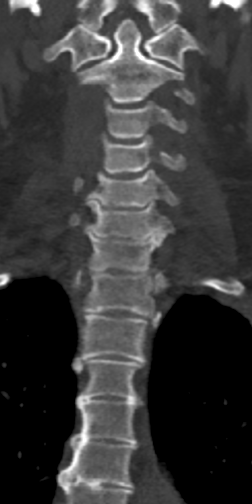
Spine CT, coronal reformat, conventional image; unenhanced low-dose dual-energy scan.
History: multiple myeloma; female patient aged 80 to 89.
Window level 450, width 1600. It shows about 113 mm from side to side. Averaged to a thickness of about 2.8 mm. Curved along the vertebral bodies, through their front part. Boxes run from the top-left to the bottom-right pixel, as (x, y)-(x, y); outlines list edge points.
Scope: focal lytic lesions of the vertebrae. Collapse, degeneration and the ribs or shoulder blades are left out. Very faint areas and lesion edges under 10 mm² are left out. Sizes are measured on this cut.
Levels shown: C1 to T6.
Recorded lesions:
No focal lytic lesion is marked on this image.